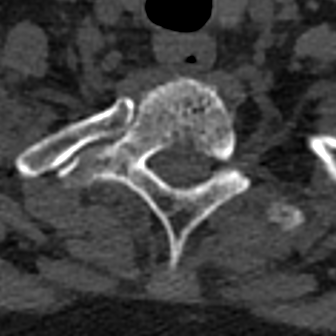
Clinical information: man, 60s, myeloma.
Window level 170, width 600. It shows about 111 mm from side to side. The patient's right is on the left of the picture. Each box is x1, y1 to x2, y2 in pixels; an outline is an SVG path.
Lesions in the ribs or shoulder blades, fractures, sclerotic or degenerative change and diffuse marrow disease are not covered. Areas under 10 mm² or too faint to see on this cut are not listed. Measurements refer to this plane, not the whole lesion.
Axial CT of the spine, zoomed in, virtual monoenergetic reconstruction at 120 keV; non-contrast, dual-layer spectral CT.
Thoracic spine.
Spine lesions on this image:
- Focal lytic lesion, 5 x 3 mm, at x1=156 y1=197 x2=169 y2=207.